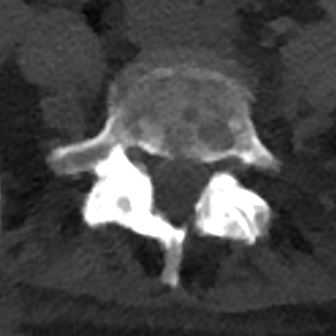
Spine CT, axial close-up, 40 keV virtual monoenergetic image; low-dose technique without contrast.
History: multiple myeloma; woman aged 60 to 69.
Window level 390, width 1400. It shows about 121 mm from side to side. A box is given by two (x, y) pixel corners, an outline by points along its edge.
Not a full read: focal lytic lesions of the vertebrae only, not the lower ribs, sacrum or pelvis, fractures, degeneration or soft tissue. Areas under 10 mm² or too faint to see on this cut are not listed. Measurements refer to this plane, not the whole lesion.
The slice lies in the lumbar spine.
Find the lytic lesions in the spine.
Focal lytic lesion, 6 x 5 mm, at (182, 107)-(195, 122). Focal lytic lesion, 8 x 5 mm, at (198, 125)-(216, 139).
Total: two focal lytic lesions. Largest: 8 x 5 mm.